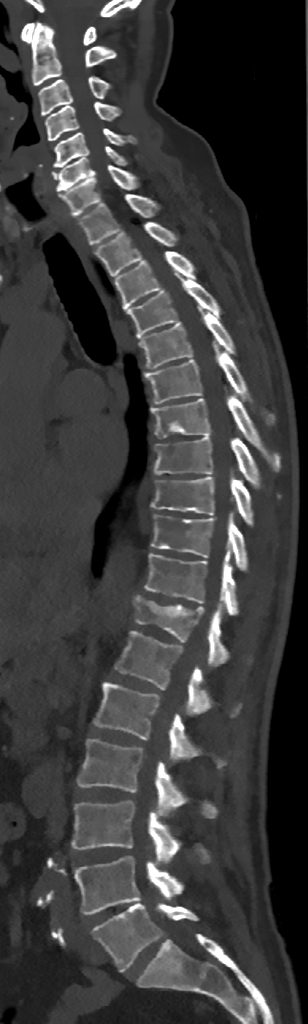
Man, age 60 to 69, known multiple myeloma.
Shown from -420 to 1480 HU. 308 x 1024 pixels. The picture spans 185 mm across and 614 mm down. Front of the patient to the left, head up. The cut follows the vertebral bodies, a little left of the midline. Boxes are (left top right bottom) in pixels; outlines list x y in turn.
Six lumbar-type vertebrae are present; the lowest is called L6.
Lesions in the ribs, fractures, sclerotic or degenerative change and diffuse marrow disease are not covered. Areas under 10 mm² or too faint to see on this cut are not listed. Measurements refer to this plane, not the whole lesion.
Sagittal CT reformat of the spine, 40 keV virtual monoenergetic image; unenhanced low-dose dual-energy scan.
Levels shown: C1 to L6.
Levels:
C1: (22 23 96 44); C2: (32 23 115 85); C3: (38 77 110 114); C4: (46 103 120 139); C5: (54 129 135 166); C6: (52 147 126 191); C7: (59 166 136 215); T1: (79 194 158 244); T2: (96 223 175 275); T3: (114 252 194 308); T4: (127 274 219 337); T5: (140 314 234 368); T6: (145 343 273 423); T7: (152 397 278 470); T8: (154 437 257 486); T9: (151 477 253 523); T10: (151 515 245 568); T11: (144 553 237 614); T12: (135 596 227 665); L1: (114 632 208 714); L2: (94 683 224 766); L3: (78 740 216 817); L4: (71 801 206 862); L5: (75 856 181 914); L6: (94 903 197 971)
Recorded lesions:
Lytic lesion, 7 x 4 mm, at (38 54 44 64). Lytic lesion, 4 x 3 mm, at (65 146 69 152). 9 x 6 mm lytic lesion, at (70 194 83 207). Lytic lesion, 7 x 5 mm, at (166 444 175 454).
Total: four lytic lesions. Largest: 9 x 6 mm.